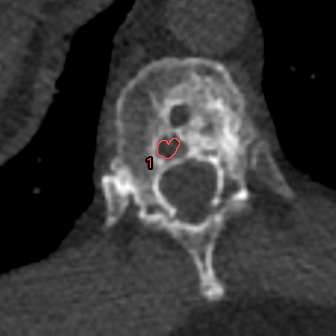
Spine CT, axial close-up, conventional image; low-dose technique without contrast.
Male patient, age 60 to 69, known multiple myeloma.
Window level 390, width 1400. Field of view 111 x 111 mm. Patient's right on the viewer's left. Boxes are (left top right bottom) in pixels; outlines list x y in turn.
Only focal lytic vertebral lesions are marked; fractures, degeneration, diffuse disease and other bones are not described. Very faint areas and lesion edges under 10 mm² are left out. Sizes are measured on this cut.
Region: thoracic spine.
The slice cuts parts of T10 and T11.
Vertebra: (111 58 252 222).
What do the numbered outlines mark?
1. Lytic lesion, 0.8 x 0.6 cm, at (158 139 178 157).